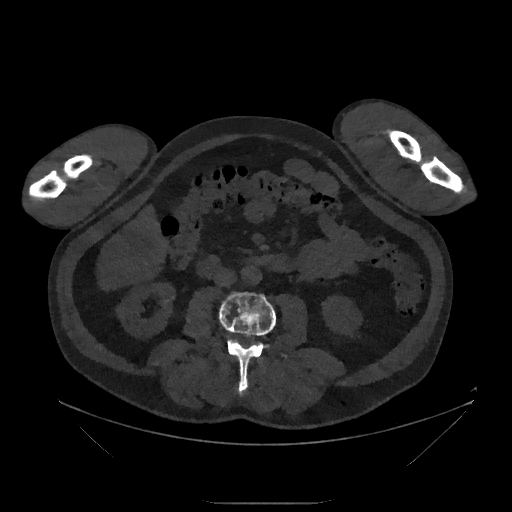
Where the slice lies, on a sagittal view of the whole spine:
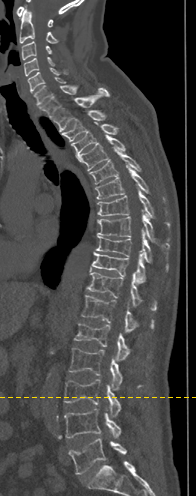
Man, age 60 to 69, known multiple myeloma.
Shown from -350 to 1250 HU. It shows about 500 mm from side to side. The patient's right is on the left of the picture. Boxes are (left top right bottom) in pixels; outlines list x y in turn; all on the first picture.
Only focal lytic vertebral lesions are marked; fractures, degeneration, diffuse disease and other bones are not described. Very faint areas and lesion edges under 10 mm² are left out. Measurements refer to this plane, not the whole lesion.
First image: CT, axial slice, full field of view, 40 keV virtual monoenergetic image; unenhanced low-dose dual-energy scan.
The slice passes through L3.
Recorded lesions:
Focal lytic lesion, 2.5 x 1.2 cm, in 5 parts (size of the first), (259 304 271 329), (225 301 242 322), (248 296 255 306), (242 324 248 330) and (252 323 256 327).
Total: one focal lytic lesion.